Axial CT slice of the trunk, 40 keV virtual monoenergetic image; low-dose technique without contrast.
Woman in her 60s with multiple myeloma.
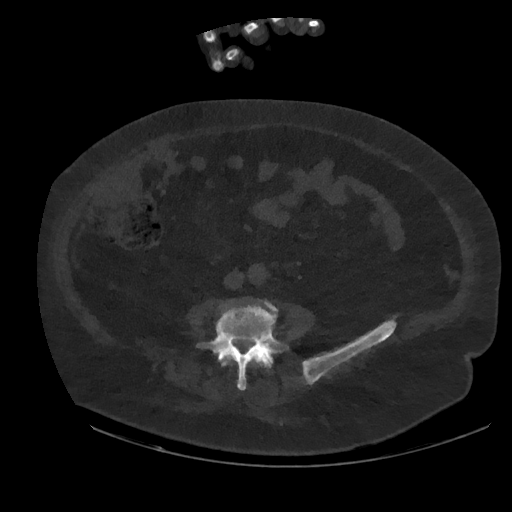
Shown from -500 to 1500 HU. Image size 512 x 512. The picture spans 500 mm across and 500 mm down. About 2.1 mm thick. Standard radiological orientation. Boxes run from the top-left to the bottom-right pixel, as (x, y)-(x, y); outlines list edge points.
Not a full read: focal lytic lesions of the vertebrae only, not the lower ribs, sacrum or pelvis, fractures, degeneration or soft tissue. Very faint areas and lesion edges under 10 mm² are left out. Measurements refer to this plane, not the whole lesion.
The slice lies in the lumbar spine.
This is L5.
Findings:
No focal lytic lesion is marked on this image.